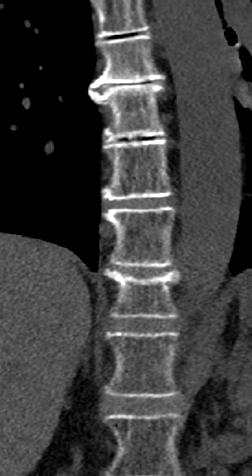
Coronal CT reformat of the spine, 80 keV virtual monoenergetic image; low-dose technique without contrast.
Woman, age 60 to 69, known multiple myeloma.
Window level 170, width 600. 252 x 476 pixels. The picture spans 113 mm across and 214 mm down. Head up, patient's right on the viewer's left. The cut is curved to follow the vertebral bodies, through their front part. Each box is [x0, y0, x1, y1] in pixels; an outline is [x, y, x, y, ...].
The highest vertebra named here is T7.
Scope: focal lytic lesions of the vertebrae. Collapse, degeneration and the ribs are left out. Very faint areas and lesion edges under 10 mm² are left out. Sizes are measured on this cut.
The image shows T7 to L2.
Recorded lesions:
Focal lytic lesion, partly visible, at [107, 0, 113, 13]. 12 mm focal lytic lesion, at [125, 154, 133, 179]. 4 mm focal lytic lesion, at [127, 229, 135, 237]. Focal lytic lesion, 4 mm, at [121, 421, 126, 430].
Total: four focal lytic lesions.